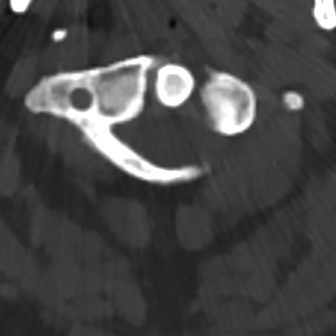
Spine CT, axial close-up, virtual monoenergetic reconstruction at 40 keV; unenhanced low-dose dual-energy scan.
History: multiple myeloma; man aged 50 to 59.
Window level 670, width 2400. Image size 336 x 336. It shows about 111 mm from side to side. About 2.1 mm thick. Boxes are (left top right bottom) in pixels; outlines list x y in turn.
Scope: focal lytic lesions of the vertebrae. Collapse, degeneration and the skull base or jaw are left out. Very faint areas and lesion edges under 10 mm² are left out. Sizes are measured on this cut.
The slice cuts parts of C1 and C2.
C1 lies at (25 56 302 182).
Spine lesions on this image:
No lytic lesion is recorded on this cut.